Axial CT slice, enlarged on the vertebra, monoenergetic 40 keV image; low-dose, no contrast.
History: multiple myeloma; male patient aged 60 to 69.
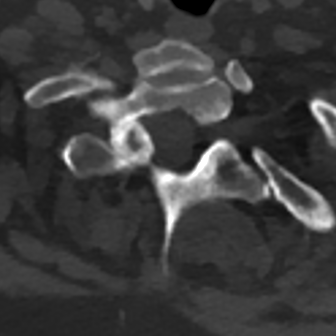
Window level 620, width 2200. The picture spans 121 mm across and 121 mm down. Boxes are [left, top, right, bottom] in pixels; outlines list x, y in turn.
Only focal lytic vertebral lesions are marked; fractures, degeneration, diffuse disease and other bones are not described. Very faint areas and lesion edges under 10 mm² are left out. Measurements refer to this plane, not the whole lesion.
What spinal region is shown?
Region: cervical and thoracic spine.
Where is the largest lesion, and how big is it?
- 8 x 6 mm focal lytic lesion, at [220, 160, 237, 180].